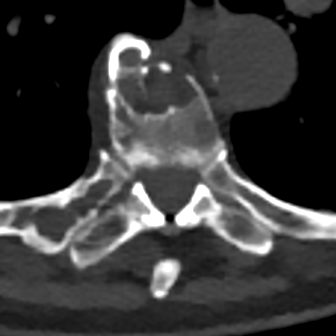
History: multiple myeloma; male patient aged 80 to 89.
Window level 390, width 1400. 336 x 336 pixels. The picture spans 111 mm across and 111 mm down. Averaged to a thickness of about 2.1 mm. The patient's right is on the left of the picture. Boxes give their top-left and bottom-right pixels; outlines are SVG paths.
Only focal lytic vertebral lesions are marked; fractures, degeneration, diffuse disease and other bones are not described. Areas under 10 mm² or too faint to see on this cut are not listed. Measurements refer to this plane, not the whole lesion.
Axial CT of the spine, zoomed in, virtual monoenergetic reconstruction at 40 keV; non-contrast, dual-layer spectral CT.
Thoracic spine.
Levels in the slice: T7 and T8.
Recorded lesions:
Focal osteolytic lesion, 2.6 x 1.5 cm, seen as 2 separate areas, of which the first was measured, outline M152 67L161 73L178 70L194 89V98L187 104L169 105L164 113H137L124 100L118 88V80L134 76L138 80V86L143 89V79Z and x1=115 y1=106 x2=126 y2=122. Focal osteolytic lesion, 0.7 x 0.6 cm, at x1=119 y1=49 x2=138 y2=66. 1.1 x 0.8 cm focal osteolytic lesion, at x1=192 y1=112 x2=215 y2=143.
In all, three focal osteolytic lesions on this image. Largest: 2.6 x 1.5 cm.